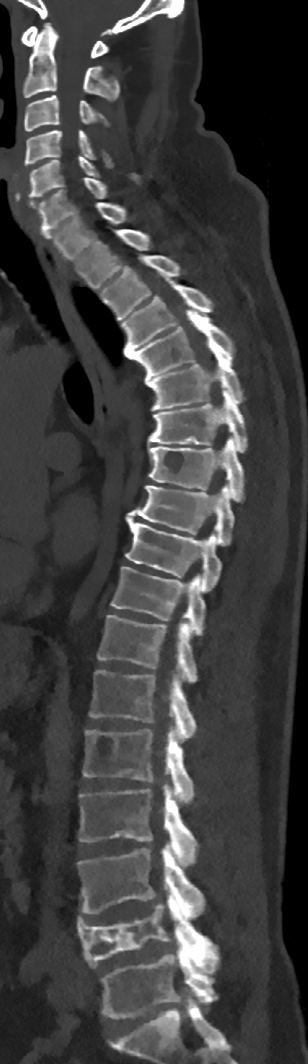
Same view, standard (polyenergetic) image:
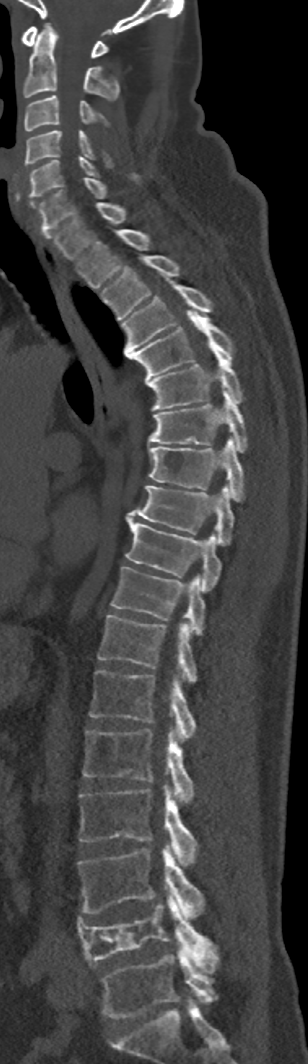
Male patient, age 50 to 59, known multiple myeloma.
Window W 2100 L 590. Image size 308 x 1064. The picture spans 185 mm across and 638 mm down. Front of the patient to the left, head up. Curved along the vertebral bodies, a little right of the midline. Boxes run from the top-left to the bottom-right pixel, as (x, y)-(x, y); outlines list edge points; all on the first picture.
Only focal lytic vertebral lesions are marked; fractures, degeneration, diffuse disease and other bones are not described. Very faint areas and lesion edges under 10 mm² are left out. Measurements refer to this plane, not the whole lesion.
Top picture: sagittal CT reformat of the spine, monoenergetic 40 keV image; unenhanced low-dose dual-energy scan.
Levels shown: C1 to L5.
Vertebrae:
C1: (22, 27)-(107, 57)
C2: (23, 23)-(118, 100)
C3: (25, 95)-(108, 130)
C4: (25, 130)-(94, 163)
C5: (30, 156)-(110, 201)
C6: (31, 177)-(105, 234)
C7: (46, 202)-(125, 259)
T1: (75, 229)-(149, 288)
T2: (100, 256)-(178, 319)
T3: (121, 279)-(212, 352)
T4: (126, 311)-(234, 381)
T5: (147, 351)-(242, 409)
T6: (149, 390)-(247, 453)
T7: (149, 438)-(243, 501)
T8: (129, 486)-(234, 544)
T9: (126, 517)-(221, 591)
T10: (111, 567)-(204, 635)
T11: (97, 615)-(196, 682)
T12: (89, 670)-(195, 740)
L1: (83, 730)-(193, 801)
L2: (79, 786)-(196, 865)
L3: (77, 846)-(204, 918)
L4: (77, 896)-(215, 966)
L5: (101, 948)-(217, 1018)
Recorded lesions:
6 x 2 mm focal osteolytic lesion, at (33, 65)-(35, 75). Focal osteolytic lesion, 4 x 3 mm, at (159, 309)-(165, 314). 9 x 6 mm focal osteolytic lesion, at (170, 347)-(180, 361). 14 x 12 mm focal osteolytic lesion, at (163, 451)-(183, 473). Focal osteolytic lesion, 15 x 11 mm, at (96, 736)-(113, 760). 15 x 7 mm focal osteolytic lesion, in 2 parts (size of the first), (90, 942)-(113, 954) and (108, 930)-(116, 934). 11 x 7 mm focal osteolytic lesion, in 2 parts (size of the first), (140, 924)-(156, 935) and (131, 927)-(138, 932).
Summary: seven focal osteolytic lesions.